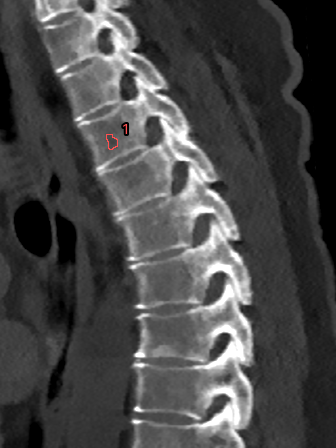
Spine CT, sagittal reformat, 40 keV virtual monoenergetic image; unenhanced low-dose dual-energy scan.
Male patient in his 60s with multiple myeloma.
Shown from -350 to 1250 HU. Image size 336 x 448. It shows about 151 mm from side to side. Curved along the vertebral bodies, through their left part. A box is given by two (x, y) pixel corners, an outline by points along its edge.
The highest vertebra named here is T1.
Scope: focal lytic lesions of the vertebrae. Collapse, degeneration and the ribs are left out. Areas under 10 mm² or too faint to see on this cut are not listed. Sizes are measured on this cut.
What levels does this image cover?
Levels shown: T1 to T10.
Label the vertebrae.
T1: (34, 0)-(125, 21)
T2: (42, 0)-(137, 72)
T3: (61, 36)-(167, 120)
T4: (78, 77)-(187, 169)
T5: (98, 120)-(217, 213)
T6: (116, 167)-(238, 260)
T7: (131, 224)-(250, 307)
T8: (134, 283)-(252, 364)
T9: (134, 342)-(252, 428)
T10: (132, 404)-(244, 447)
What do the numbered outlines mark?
1. Osteolytic lesion, 6 x 4 mm, at (107, 135)-(116, 148).